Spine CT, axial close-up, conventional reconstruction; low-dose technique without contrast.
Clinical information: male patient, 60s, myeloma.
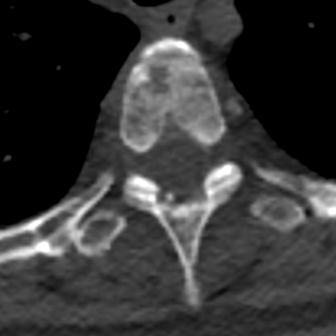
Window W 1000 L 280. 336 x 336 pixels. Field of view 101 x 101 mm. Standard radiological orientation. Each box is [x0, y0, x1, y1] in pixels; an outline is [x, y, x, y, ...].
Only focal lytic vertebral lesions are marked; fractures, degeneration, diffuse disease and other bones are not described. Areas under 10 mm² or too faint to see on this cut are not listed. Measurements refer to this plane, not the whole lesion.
The slice lies in the thoracic spine.
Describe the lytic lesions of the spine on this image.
8 by 5 mm osteolytic lesion, at [149, 67, 168, 92].
Total: one osteolytic lesion.